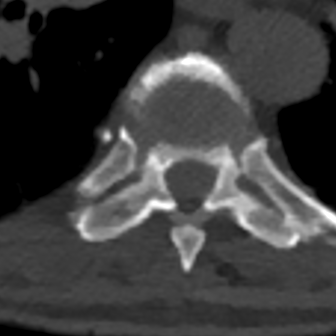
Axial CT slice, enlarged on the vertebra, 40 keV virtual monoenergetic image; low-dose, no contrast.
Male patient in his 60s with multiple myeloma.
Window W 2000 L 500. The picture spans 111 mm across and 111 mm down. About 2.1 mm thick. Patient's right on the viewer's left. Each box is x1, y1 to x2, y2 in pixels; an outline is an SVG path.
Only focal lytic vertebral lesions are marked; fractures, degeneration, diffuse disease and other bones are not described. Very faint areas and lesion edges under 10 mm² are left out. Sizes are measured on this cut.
Thoracic spine.
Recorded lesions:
No lytic lesion is recorded on this cut.